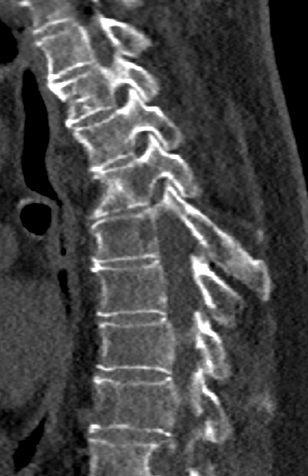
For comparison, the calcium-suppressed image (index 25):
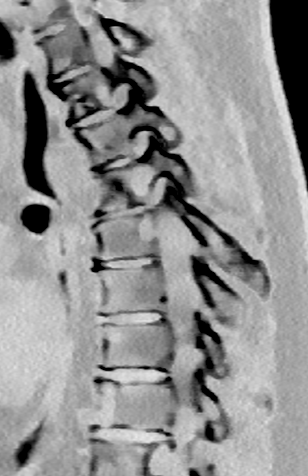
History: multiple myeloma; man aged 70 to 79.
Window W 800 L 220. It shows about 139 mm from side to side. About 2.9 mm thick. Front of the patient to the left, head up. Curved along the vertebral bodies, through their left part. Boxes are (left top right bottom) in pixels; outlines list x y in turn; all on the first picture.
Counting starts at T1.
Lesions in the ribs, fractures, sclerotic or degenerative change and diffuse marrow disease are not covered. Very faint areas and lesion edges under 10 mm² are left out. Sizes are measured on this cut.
First image: sagittal reconstruction of a spine CT, conventional reconstruction; unenhanced low-dose dual-energy scan.
Vertebrae in view: T1 to T10.
Recorded lesions:
[{"label": "lytic lesion", "size": "8 by 6 mm", "location": "(96 82 108 97)"},
{"label": "lytic lesion", "size": "16 by 8 mm", "location": "outline (85 130 102 132 103 135 95 138 102 144 106 152 105 154 97 152 87 138 79 132)", "density": "mean about 110 HU"},
{"label": "lytic lesion", "size": "14 by 10 mm", "location": "(131 166 153 194)", "density": "mean about 50 HU"},
{"label": "lytic lesion", "size": "11 by 6 mm", "location": "(140 219 152 242)", "density": "mean about 40 HU"},
{"label": "lytic lesion", "size": "15 by 8 mm", "location": "(108 332 130 361)", "density": "mean about 50 HU"},
{"label": "lytic lesion", "size": "14 by 8 mm", "location": "(96 397 115 426)", "density": "mean about 40 HU"},
{"label": "lytic lesion", "size": "partly shown", "location": "(150 444 169 475)", "density": "mean about 30 HU"}]